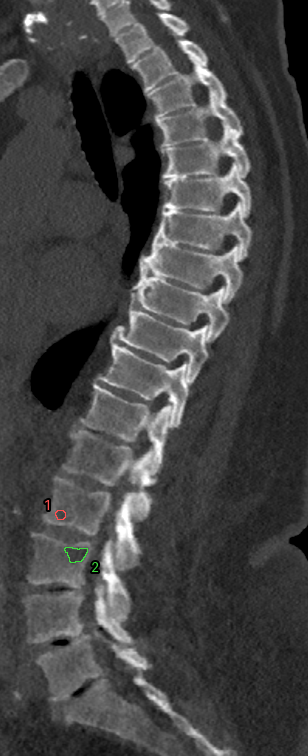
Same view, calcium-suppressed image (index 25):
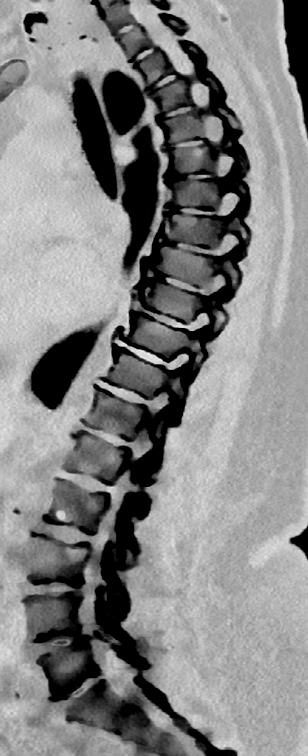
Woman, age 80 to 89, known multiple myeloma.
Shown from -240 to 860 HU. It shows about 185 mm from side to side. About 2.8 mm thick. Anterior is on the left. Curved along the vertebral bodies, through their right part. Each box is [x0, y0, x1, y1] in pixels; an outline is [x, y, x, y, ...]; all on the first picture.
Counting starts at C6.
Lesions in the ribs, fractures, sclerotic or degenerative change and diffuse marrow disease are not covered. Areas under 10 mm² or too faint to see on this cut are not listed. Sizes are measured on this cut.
Top picture: sagittal reconstruction of a spine CT, 80 keV virtual monoenergetic image; unenhanced low-dose dual-energy scan.
The image shows C6 to L5.
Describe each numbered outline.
1. 6 mm focal osteolytic lesion, at [56, 511, 64, 518].
2. Focal osteolytic lesion, 13 mm, at [65, 548, 86, 561].